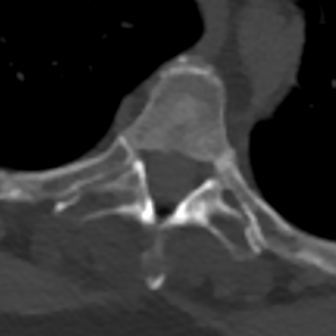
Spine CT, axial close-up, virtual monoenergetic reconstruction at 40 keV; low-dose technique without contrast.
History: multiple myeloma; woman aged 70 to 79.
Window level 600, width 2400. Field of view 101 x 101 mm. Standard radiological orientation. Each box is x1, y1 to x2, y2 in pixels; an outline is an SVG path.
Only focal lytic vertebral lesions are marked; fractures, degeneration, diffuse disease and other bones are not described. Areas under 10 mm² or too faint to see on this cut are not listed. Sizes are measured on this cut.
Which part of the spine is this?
Thoracic spine.
Levels in the slice: T3 and T4.
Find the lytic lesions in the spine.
No focal lytic lesion is marked on this image.